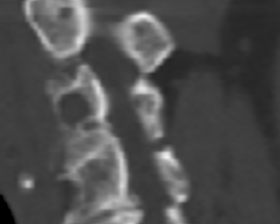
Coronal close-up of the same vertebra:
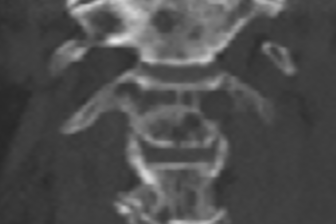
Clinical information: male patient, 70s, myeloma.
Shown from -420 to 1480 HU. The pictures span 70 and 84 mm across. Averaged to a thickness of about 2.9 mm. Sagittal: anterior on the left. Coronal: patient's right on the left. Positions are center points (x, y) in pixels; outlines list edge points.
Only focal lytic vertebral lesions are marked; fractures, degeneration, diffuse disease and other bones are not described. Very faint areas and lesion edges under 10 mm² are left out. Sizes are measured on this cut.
Spine CT, one level in sagittal and coronal reformats, conventional image; low-dose, no contrast.
The pictures show the cervical spine.
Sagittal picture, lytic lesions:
[{"label": "osteolytic lesion", "size": "8 x 7 mm", "location": "center (74, 108)"}]
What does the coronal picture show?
[{"label": "osteolytic lesion", "size": "6 x 5 mm", "location": "center (105, 24)"},
{"label": "osteolytic lesion", "size": "6 x 5 mm", "location": "center (164, 21)"},
{"label": "osteolytic lesion", "size": "15 x 6 mm", "location": "outline (121, 83) (134, 85) (141, 94) (171, 91) (175, 98) (143, 110) (138, 99) (118, 90)"},
{"label": "osteolytic lesion", "size": "8 x 7 mm", "location": "seen as 2 separate areas, of which the first was measured, center (215, 103) and center (186, 127)"}]